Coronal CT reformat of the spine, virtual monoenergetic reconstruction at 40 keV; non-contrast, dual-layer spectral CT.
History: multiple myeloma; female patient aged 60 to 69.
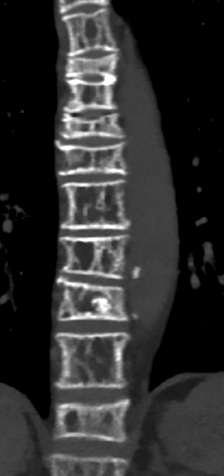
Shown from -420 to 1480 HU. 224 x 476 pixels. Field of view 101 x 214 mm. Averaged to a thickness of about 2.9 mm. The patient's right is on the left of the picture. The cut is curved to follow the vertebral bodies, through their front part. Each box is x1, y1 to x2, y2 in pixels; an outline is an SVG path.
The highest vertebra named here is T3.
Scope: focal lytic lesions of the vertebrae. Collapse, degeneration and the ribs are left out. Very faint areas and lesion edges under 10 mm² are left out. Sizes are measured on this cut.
The image shows T3 to L2.
Recorded lesions:
- 13 mm focal lytic lesion, at x1=85 y1=19 x2=106 y2=43.
- 8 mm focal lytic lesion, at x1=81 y1=85 x2=95 y2=103.
- 4 mm focal lytic lesion, at x1=81 y1=124 x2=89 y2=131.
- 12 mm focal lytic lesion, in 2 parts (size of the first), x1=66 y1=153 x2=91 y2=167 and x1=94 y1=150 x2=112 y2=162.
- 24 mm focal lytic lesion, at x1=74 y1=187 x2=118 y2=223.
- 14 mm focal lytic lesion, in 2 parts (size of the first), x1=73 y1=242 x2=93 y2=269 and x1=101 y1=251 x2=112 y2=271.
- 13 mm focal lytic lesion, at x1=74 y1=292 x2=99 y2=312.
- 24 mm focal lytic lesion, in 2 parts (size of the first), x1=73 y1=338 x2=113 y2=381 and x1=76 y1=366 x2=89 y2=382.
- 9 mm focal lytic lesion, in 2 parts (size of the first), x1=65 y1=411 x2=78 y2=430 and x1=103 y1=413 x2=111 y2=423.
- Partly shown focal lytic lesion, in 2 parts, x1=68 y1=465 x2=82 y2=475 and x1=103 y1=463 x2=114 y2=475.